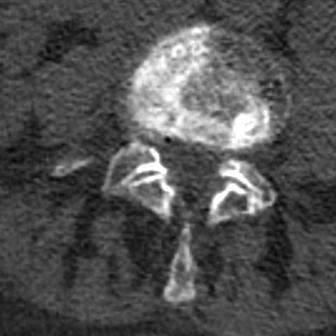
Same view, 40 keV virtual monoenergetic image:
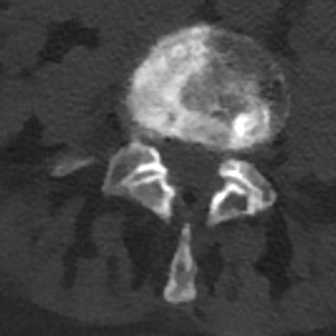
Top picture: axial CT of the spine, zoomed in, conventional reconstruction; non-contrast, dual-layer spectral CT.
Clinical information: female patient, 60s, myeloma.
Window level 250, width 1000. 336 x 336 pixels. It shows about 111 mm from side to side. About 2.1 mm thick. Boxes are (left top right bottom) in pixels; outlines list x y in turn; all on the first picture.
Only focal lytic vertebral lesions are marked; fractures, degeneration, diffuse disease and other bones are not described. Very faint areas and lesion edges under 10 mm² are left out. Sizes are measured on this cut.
Region: lumbar spine.
Vertebra: (132 26 286 300).
Findings:
No lytic lesion was outlined on this cut.